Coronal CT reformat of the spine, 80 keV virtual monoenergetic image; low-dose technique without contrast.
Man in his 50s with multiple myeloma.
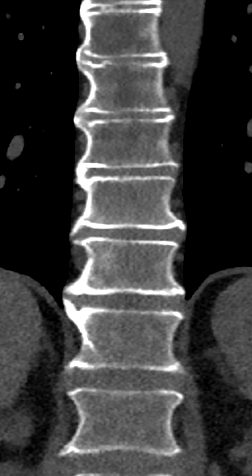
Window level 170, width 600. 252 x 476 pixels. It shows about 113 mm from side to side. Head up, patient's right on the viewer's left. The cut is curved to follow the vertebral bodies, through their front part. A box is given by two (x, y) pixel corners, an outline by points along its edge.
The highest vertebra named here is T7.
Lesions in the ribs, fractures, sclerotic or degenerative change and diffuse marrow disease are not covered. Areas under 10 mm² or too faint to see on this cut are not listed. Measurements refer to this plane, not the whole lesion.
The image shows T7 to L2.
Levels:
T7: (82, 0)-(159, 7)
T8: (78, 9)-(165, 57)
T9: (78, 61)-(169, 113)
T10: (76, 117)-(175, 174)
T11: (73, 176)-(185, 229)
T12: (65, 238)-(183, 296)
L1: (65, 303)-(182, 371)
L2: (61, 388)-(182, 454)
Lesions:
Lytic lesion, 25 x 17 mm, outline (123, 14) (138, 17) (136, 39) (142, 42) (142, 47) (137, 50) (137, 45) (133, 44) (112, 53) (106, 53) (93, 47) (92, 27) (97, 24) (98, 18). 19 x 10 mm lytic lesion, at (114, 67)-(136, 106).
Total: two lytic lesions. Largest: 25 x 17 mm.